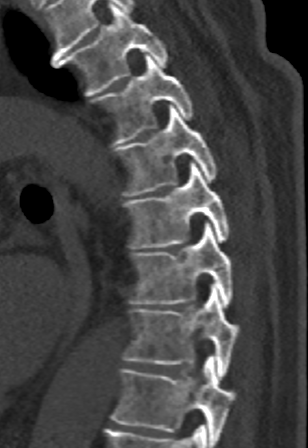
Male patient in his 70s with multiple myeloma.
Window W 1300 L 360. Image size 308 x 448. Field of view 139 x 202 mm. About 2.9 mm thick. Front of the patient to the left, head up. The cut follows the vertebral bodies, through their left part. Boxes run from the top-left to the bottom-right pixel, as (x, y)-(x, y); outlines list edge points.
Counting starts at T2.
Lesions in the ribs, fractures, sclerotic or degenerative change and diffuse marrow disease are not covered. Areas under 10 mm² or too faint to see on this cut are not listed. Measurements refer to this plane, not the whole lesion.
Spine CT, sagittal reformat, conventional image; low-dose, no contrast.
Vertebrae in view: T2 to T10.
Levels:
T2: (44, 0)-(134, 62)
T3: (58, 4)-(167, 94)
T4: (93, 56)-(193, 144)
T5: (116, 106)-(217, 196)
T6: (124, 164)-(230, 249)
T7: (129, 224)-(232, 305)
T8: (124, 285)-(236, 376)
T9: (110, 356)-(234, 447)
T10: (105, 425)-(208, 447)
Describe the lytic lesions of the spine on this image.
5 by 4 mm focal lytic lesion, at (98, 61)-(108, 70).